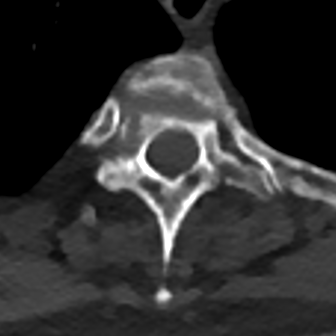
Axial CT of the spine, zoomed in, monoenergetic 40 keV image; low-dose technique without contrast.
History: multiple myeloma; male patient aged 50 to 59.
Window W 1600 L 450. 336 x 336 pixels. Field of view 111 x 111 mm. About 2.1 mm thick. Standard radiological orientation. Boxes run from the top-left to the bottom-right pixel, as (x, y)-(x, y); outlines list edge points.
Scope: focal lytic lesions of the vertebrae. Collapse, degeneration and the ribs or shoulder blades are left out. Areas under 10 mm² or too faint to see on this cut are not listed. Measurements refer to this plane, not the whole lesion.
Thoracic spine.
Lesions:
| Finding | Size | Location |
|---|---|---|
| osteolytic lesion | 20 mm | seen as 2 separate areas, of which the first was measured, outline (200, 46) (213, 48) (219, 65) (230, 79) (230, 86) (226, 86) (220, 80) (206, 57) (181, 52) (183, 49) (197, 49) and outline (141, 58) (147, 59) (142, 68) (150, 70) (152, 74) (145, 75) (140, 70) (135, 72) (129, 80) (123, 80) (122, 74) |
| osteolytic lesion | 14 mm | (119, 114)-(139, 155) |